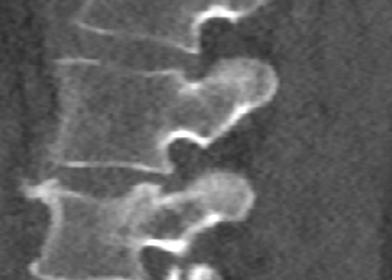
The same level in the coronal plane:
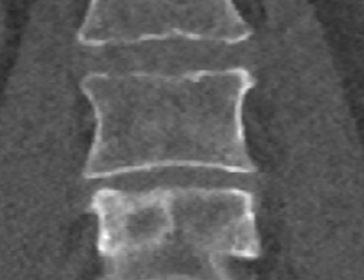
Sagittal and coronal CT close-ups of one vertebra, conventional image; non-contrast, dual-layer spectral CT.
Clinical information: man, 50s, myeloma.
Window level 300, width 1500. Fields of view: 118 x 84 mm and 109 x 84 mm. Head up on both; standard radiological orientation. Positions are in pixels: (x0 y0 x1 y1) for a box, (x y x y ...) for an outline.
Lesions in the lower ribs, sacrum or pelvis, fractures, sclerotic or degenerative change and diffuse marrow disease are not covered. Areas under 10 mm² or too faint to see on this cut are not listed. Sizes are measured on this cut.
The pictures show the lumbar spine.
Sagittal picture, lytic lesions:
9 x 6 mm osteolytic lesion, outline (126 101 141 102 143 119 140 126 130 128 122 123 123 103); attenuation near 50 HU. Osteolytic lesion, 8 x 5 mm, outline (169 214 180 218 177 229 157 232 153 222).
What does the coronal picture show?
11 x 7 mm osteolytic lesion, outline (130 102 134 103 130 110 130 126 125 131 115 133 108 121 108 116 114 112 112 107 125 106); attenuation near 50 HU.
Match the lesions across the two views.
Sagittal (122 101 143 128) matches coronal (108 102 134 133); AP 6 mm, transverse 8 mm, craniocaudal 9 mm.